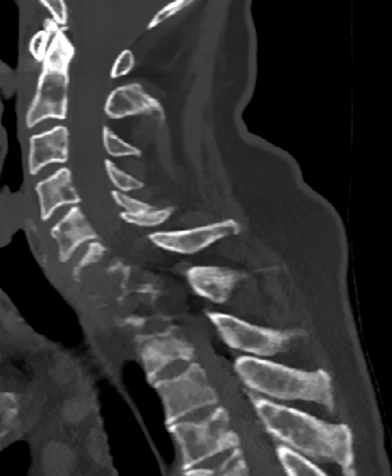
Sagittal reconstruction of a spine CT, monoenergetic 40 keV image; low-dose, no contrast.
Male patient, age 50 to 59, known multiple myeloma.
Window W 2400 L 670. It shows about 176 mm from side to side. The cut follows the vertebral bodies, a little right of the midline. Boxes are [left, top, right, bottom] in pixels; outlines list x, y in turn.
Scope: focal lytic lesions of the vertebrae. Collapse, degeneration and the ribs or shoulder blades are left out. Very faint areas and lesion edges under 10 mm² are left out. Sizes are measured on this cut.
The image shows C1 to T5.
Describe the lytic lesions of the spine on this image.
[{"label": "focal osteolytic lesion", "size": "11 mm", "location": "[43, 82, 62, 100]"},
{"label": "focal osteolytic lesion", "size": "4 mm", "location": "[37, 151, 44, 160]"},
{"label": "focal osteolytic lesion", "size": "6 mm", "location": "[61, 187, 72, 199]"},
{"label": "focal osteolytic lesion", "size": "5 mm", "location": "[60, 223, 68, 232]"},
{"label": "focal osteolytic lesion", "size": "22 mm", "location": "seen as 4 separate areas, of which the first was measured, outline [104, 254, 114, 256, 112, 262, 105, 269, 107, 272, 109, 274, 119, 274, 122, 277, 120, 294, 115, 302, 110, 302, 104, 295, 84, 287, 79, 277, 84, 266, 96, 263], [126, 271, 152, 316], [147, 318, 165, 329] and [173, 331, 182, 338]"},
{"label": "focal osteolytic lesion", "size": "11 mm", "location": "[189, 374, 210, 385]"},
{"label": "focal osteolytic lesion", "size": "13 mm", "location": "[184, 431, 205, 458]"},
{"label": "focal osteolytic lesion", "size": "10 mm", "location": "[208, 421, 222, 439]"},
{"label": "focal osteolytic lesion", "size": "partly visible", "location": "[212, 457, 241, 475]"}]